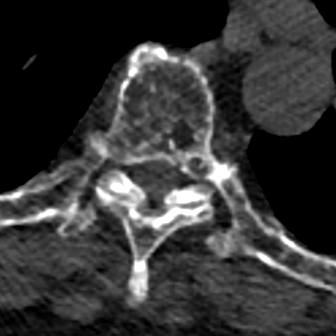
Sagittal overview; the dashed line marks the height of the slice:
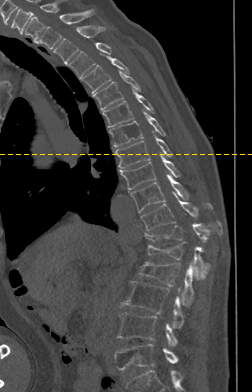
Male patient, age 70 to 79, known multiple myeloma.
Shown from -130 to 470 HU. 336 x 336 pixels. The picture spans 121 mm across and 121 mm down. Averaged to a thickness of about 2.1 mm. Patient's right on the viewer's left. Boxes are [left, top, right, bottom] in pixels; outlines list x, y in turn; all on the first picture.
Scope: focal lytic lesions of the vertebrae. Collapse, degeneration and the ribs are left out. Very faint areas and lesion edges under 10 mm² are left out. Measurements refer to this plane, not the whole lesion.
Top picture: axial CT of the spine, zoomed in, conventional reconstruction; non-contrast, dual-layer spectral CT.
Levels in the slice: T7, T8 and T9.
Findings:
- 2.4 x 0.8 cm osteolytic lesion, in 2 parts (size of the first), outline [157, 68, 175, 81, 190, 80, 190, 87, 201, 94, 204, 100, 203, 105, 197, 107, 191, 104, 179, 92, 164, 83, 158, 86, 154, 81, 146, 80, 145, 72] and outline [134, 80, 147, 92, 139, 104, 138, 115, 129, 120, 126, 117, 126, 110, 123, 105, 128, 99, 126, 91]; about -20 HU inside.
- 1.1 x 0.8 cm osteolytic lesion, outline [178, 120, 182, 120, 193, 132, 193, 141, 187, 148, 178, 148, 170, 137, 170, 133]; about -50 HU inside.
- 0.7 x 0.4 cm osteolytic lesion, at [191, 157, 204, 173].